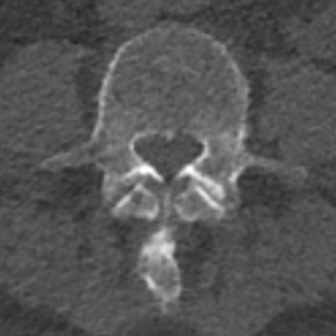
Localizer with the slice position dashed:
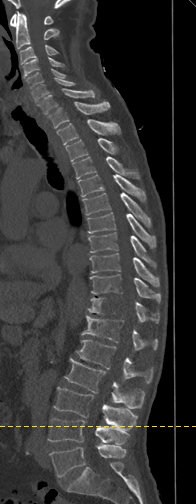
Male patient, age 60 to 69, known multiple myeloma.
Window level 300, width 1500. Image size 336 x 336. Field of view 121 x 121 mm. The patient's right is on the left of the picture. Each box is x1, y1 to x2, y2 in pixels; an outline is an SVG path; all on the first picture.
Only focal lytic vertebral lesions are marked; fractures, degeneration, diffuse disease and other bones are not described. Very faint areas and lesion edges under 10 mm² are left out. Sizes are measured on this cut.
First image: transverse CT image centered on the spine, conventional image; low-dose technique without contrast.
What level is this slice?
The slice cuts parts of L3 and L4.
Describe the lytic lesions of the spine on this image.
No lytic lesion was outlined on this cut.